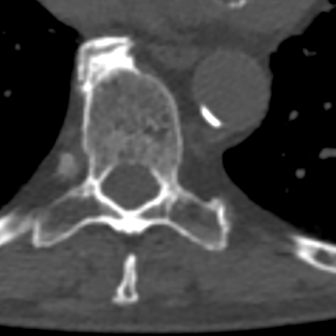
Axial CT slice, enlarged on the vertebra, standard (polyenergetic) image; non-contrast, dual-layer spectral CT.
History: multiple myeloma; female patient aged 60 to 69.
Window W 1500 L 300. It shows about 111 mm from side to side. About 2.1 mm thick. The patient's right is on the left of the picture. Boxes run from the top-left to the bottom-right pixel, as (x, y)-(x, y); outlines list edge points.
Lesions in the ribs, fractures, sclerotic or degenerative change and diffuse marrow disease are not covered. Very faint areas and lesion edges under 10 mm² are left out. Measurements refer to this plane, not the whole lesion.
Region: thoracic spine.
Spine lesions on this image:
8 x 4 mm lytic lesion, at (144, 125)-(165, 138).
In all, one lytic lesion on this image.